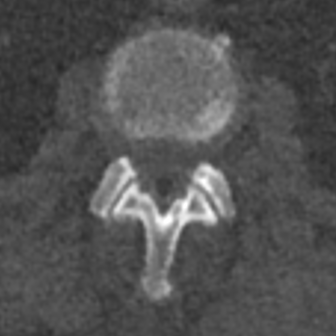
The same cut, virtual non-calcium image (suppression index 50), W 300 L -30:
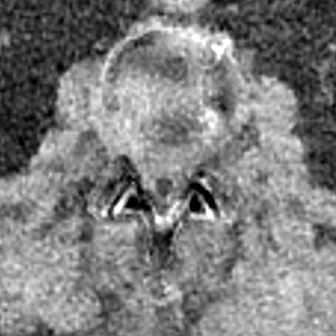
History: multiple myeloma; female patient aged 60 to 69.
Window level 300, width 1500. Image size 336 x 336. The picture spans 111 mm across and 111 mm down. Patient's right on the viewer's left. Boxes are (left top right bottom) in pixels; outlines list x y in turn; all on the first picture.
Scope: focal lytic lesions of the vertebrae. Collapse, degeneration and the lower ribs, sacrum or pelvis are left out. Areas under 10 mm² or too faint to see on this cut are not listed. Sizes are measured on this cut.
First image: axial CT slice, enlarged on the vertebra, conventional reconstruction; low-dose technique without contrast.
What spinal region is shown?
Lumbar spine.
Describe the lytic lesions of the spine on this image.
No focal lytic lesion is marked on this image.